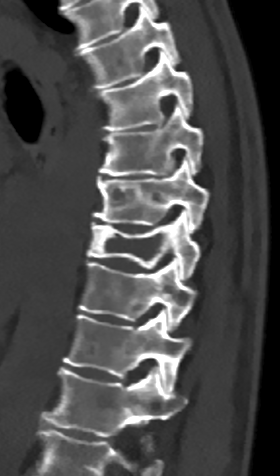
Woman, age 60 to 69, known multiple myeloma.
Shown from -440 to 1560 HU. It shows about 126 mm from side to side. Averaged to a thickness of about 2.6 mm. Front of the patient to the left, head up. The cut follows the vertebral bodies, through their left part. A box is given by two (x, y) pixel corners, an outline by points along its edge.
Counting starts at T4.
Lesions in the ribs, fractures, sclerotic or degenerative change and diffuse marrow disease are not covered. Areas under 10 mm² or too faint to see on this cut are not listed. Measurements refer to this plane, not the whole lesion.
Spine CT, sagittal reformat, monoenergetic 40 keV image; low-dose technique without contrast.
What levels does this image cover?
Vertebrae in view: T4 to L1.
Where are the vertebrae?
T4: (65, 0)-(157, 48)
T5: (81, 8)-(179, 87)
T6: (98, 53)-(192, 130)
T7: (100, 107)-(202, 174)
T8: (94, 161)-(208, 229)
T9: (87, 212)-(200, 278)
T10: (79, 262)-(196, 329)
T11: (64, 312)-(190, 391)
T12: (42, 368)-(186, 436)
L1: (33, 431)-(163, 475)
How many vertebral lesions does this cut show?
Three focal lytic lesions.
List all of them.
- Focal lytic lesion, 7 x 5 mm, at (112, 189)-(124, 199).
- Focal lytic lesion, 5 x 4 mm, at (153, 193)-(161, 201).
- Focal lytic lesion, 26 x 12 mm, at (106, 234)-(161, 260).